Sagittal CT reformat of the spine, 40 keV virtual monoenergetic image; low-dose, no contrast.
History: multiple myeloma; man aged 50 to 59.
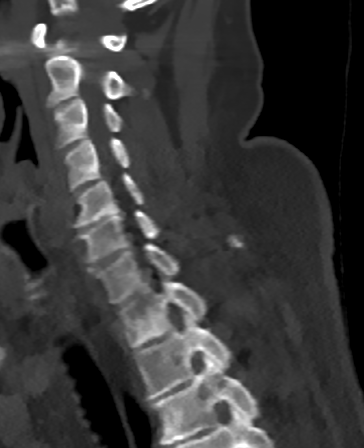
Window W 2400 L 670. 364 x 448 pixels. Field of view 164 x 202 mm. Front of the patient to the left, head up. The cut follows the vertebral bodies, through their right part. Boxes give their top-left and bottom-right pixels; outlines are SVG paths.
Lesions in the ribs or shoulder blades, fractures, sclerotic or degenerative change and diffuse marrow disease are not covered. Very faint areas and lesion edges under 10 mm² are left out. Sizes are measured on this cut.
Levels shown: C1 to T4.
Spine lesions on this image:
Lytic lesion, 9 mm, at x1=99 y1=223 x2=117 y2=238.
Lytic lesion, 12 mm, at x1=127 y1=294 x2=152 y2=314.
Lytic lesion, 7 mm, at x1=170 y1=352 x2=180 y2=364.
Lytic lesion, 8 mm, at x1=198 y1=383 x2=209 y2=399.